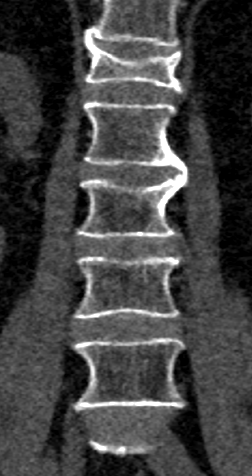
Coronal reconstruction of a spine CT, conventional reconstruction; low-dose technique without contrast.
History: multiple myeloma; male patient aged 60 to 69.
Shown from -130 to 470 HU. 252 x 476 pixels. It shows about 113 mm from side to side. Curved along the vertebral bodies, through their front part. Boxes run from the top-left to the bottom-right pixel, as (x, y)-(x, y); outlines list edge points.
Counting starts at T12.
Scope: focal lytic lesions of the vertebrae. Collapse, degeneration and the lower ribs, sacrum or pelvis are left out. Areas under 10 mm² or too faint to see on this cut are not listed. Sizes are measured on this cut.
The image shows T12 to L5.
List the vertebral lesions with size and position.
Lytic lesion, 12 x 7 mm, at (124, 208)-(150, 223); about -10 HU inside.
Total: one lytic lesion.